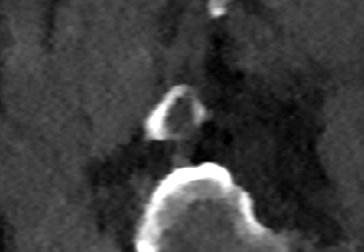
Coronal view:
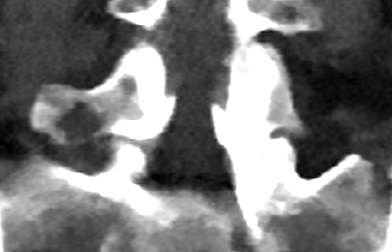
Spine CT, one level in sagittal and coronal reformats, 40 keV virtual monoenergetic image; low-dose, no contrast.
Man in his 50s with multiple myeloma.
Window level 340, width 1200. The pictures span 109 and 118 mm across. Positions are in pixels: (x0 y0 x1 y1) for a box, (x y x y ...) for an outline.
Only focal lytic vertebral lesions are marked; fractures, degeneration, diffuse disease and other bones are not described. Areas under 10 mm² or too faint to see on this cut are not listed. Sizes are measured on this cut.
Region: lumbar spine.
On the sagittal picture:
Focal lytic lesion, 10 by 7 mm, at (167 98 192 131).
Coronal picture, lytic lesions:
Focal lytic lesion, partly shown, at (117 0 146 12). Focal lytic lesion, 6 by 5 mm, at (280 5 298 22). 12 by 10 mm focal lytic lesion, at (59 103 100 136).
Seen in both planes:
The lesion at (167 98 192 131) (sagittal) is the one at (59 103 100 136) (coronal): 8 mm front to back, 12 mm side to side, 10 mm tall.